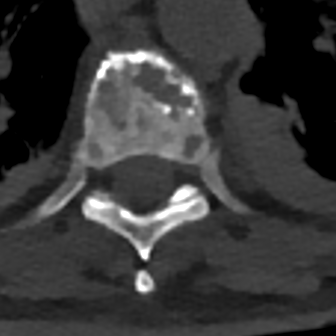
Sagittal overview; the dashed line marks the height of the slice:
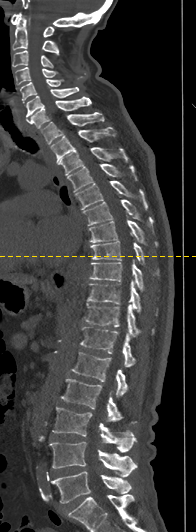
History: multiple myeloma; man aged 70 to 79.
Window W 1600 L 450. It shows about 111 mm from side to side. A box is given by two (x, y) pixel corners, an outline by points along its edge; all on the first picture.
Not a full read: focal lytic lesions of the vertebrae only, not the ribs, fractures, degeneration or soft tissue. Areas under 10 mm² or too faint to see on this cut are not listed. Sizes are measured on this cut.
First image: transverse CT image centered on the spine, 40 keV virtual monoenergetic image; unenhanced low-dose dual-energy scan.
The slice cuts parts of T7, T8 and T9.
The vertebra's cross-section is at (82, 51)-(208, 257).
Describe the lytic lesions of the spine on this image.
[{"label": "focal lytic lesion", "size": "21 x 9 mm", "location": "seen as 2 separate areas, of which the first was measured, outline (144, 63) (147, 63) (151, 69) (161, 70) (164, 74) (164, 82) (176, 85) (179, 94) (190, 99) (190, 106) (182, 107) (178, 104) (158, 101) (151, 92) (146, 92) (135, 85) (133, 79) (141, 73) (141, 65) and (100, 81)-(114, 92)"},
{"label": "focal lytic lesion", "size": "5 x 3 mm", "location": "(113, 120)-(125, 130)"},
{"label": "focal lytic lesion", "size": "8 x 5 mm", "location": "(183, 135)-(202, 157)"}]